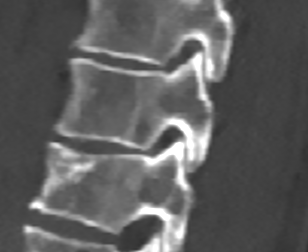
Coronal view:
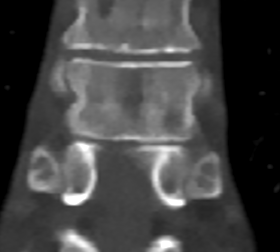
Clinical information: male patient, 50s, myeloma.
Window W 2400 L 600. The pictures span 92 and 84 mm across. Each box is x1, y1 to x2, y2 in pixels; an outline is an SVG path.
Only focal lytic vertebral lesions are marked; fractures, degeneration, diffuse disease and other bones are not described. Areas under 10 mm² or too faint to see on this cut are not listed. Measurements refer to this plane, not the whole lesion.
Two enlarged CT reformats of a vertebra, sagittal then coronal, monoenergetic 40 keV image; low-dose, no contrast.
Region: thoracic spine.
The pictures are centered on T10. Also in view: T9, T11 and T12.
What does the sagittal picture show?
[{"label": "focal osteolytic lesion", "size": "partly shown", "location": "x1=115 y1=0 x2=152 y2=21"},
{"label": "focal osteolytic lesion", "size": "8 x 4 mm", "location": "x1=135 y1=117 x2=149 y2=141"}]
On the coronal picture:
[{"label": "focal osteolytic lesion", "size": "partly shown", "location": "x1=97 y1=0 x2=115 y2=18"},
{"label": "focal osteolytic lesion", "size": "10 x 5 mm", "location": "x1=125 y1=71 x2=142 y2=102"},
{"label": "focal osteolytic lesion", "size": "8 x 5 mm", "location": "x1=164 y1=108 x2=180 y2=132"}]
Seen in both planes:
The lesion at x1=135 y1=117 x2=149 y2=141 (sagittal) is the one at x1=164 y1=108 x2=180 y2=132 (coronal): 4 mm front to back, 5 mm side to side, 7 mm tall.